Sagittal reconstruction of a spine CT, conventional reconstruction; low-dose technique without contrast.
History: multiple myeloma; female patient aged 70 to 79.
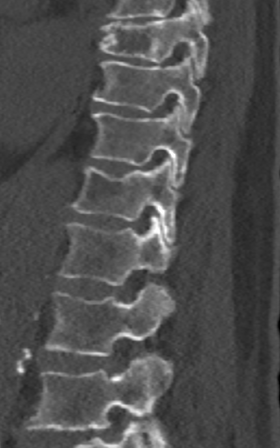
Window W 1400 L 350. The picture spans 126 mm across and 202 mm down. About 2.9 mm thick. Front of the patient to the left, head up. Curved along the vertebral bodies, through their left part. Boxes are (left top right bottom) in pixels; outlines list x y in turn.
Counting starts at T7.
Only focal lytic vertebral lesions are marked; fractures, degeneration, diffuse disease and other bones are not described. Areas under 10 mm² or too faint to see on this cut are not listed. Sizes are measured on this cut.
Vertebrae in view: T7 to L3.
Recorded lesions:
Focal osteolytic lesion, 17 x 10 mm, at (116 29 148 52).
Focal osteolytic lesion, 4 x 4 mm, at (135 153 144 161).
Focal osteolytic lesion, 16 x 12 mm, at (86 174 120 200).
Focal osteolytic lesion, 6 x 4 mm, at (152 186 161 199).
Focal osteolytic lesion, 13 x 5 mm, at (94 234 116 257).